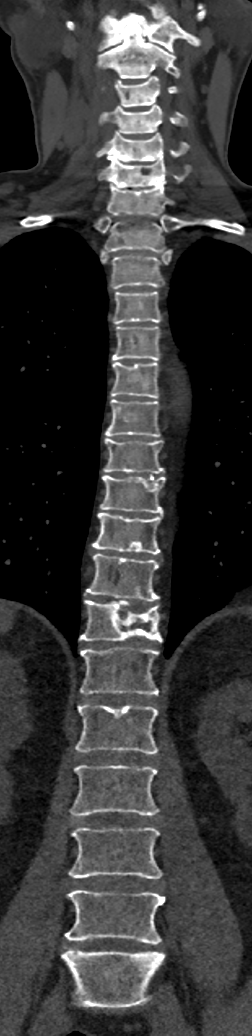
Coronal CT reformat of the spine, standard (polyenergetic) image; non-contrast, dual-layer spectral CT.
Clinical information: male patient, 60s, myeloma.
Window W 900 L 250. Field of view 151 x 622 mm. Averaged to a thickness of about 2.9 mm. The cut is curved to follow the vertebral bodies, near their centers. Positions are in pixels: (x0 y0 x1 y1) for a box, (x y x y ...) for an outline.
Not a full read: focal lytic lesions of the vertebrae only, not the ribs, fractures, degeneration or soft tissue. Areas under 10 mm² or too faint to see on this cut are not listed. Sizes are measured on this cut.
The image shows C1 to L5.
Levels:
C1: (100 14 200 51)
C2: (97 22 179 77)
C3: (115 77 177 106)
C4: (100 105 187 133)
C5: (96 131 188 161)
C6: (98 157 191 187)
C7: (107 184 173 215)
T1: (105 222 164 252)
T2: (110 255 164 287)
T3: (113 292 161 323)
T4: (113 327 160 359)
T5: (111 363 159 397)
T6: (106 400 159 436)
T7: (104 439 162 473)
T8: (100 475 165 513)
T9: (93 513 161 553)
T10: (86 554 158 600)
T11: (80 601 162 641)
T12: (80 648 158 694)
L1: (76 705 157 753)
L2: (70 765 158 815)
L3: (69 828 161 877)
L4: (65 891 164 943)
L5: (61 934 164 1007)
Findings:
- 6 x 4 mm lytic lesion, at (141 168 149 174).
- 5 x 3 mm lytic lesion, at (116 225 123 230).
- 6 x 5 mm lytic lesion, at (116 417 124 424).
- 10 x 6 mm lytic lesion, at (105 523 114 538).
- 12 x 7 mm lytic lesion, at (142 523 153 542).
- 13 x 8 mm lytic lesion, at (108 565 120 585).
- 8 x 6 mm lytic lesion, at (118 607 129 618).
- 12 x 5 mm lytic lesion, at (131 623 150 630).
- 6 x 4 mm lytic lesion, at (141 654 148 662).